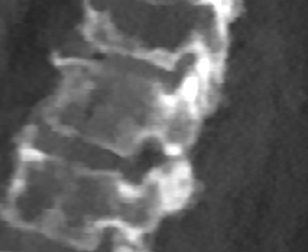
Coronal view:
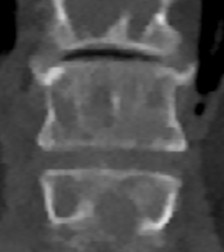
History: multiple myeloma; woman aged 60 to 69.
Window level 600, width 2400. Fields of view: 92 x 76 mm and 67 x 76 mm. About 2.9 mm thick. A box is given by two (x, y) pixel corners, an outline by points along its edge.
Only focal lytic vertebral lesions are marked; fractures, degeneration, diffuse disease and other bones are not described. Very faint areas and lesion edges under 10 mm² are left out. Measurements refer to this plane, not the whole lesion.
Two enlarged CT reformats of a vertebra, sagittal then coronal, 40 keV virtual monoenergetic image; non-contrast, dual-layer spectral CT.
Thoracic and lumbar spine.
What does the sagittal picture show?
Focal osteolytic lesion, partly visible, outline (91, 0) (142, 0) (150, 5) (176, 5) (183, 11) (195, 11) (204, 23) (197, 23) (172, 49) (163, 46) (150, 48) (143, 40) (121, 32) (110, 13) (98, 10).
Focal osteolytic lesion, 12 mm, outline (99, 83) (107, 83) (112, 95) (104, 104) (96, 105) (92, 116) (88, 117) (86, 110) (90, 94).
Focal osteolytic lesion, 16 mm, seen as 2 separate areas, of which the first was measured, outline (82, 177) (96, 183) (96, 197) (105, 202) (106, 210) (95, 216) (86, 214) (81, 225) (69, 226) (64, 208) (72, 205) (77, 199) (76, 195) (80, 188) (78, 180) and outline (49, 168) (50, 176) (57, 183) (59, 190) (51, 194) (48, 207) (32, 219) (26, 220) (22, 217) (17, 204) (19, 198) (23, 197) (31, 186) (42, 185).
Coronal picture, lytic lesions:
- Focal osteolytic lesion, partly visible, outline (66, 0) (158, 0) (158, 7) (137, 38) (130, 37) (130, 16) (125, 11) (98, 36) (84, 30) (79, 35) (71, 25).
- Focal osteolytic lesion, 13 mm, seen as 2 separate areas, of which the first was measured, outline (52, 92) (56, 92) (59, 99) (69, 100) (73, 104) (76, 118) (70, 123) (71, 129) (62, 126) (58, 119) and outline (100, 87) (108, 89) (109, 103) (105, 106) (91, 107) (91, 94).
- Focal osteolytic lesion, 7 mm, at (147, 83)-(161, 106).
- Focal osteolytic lesion, 15 mm, seen as 2 separate areas, of which the first was measured, outline (106, 193) (124, 196) (138, 210) (132, 233) (125, 240) (120, 240) (101, 222) (97, 207) and outline (65, 178) (70, 179) (70, 189) (77, 196) (77, 207) (66, 216) (58, 216) (55, 213) (55, 188) (58, 181).
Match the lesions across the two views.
The lesion at (86, 83)-(112, 117) (sagittal) is the one at (147, 83)-(161, 106) (coronal): 8 mm front to back, 4 mm side to side, 10 mm tall.